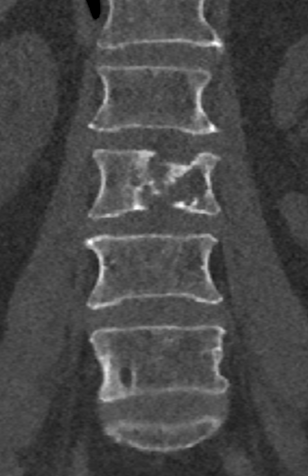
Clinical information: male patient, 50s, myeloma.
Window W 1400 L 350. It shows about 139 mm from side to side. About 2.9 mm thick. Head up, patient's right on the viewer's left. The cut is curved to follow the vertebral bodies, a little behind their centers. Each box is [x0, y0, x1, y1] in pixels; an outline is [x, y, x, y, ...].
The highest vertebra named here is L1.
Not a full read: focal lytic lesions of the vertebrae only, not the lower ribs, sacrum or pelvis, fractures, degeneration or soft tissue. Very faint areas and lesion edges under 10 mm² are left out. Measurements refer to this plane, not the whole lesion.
Coronal CT reformat of the spine, conventional image; non-contrast, dual-layer spectral CT.
The image shows L1 to L5.
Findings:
[{"label": "osteolytic lesion", "size": "partly visible", "location": "[177, 0, 198, 11]"},
{"label": "osteolytic lesion", "size": "10 by 4 mm", "location": "[111, 92, 133, 100]"},
{"label": "osteolytic lesion", "size": "6 by 4 mm", "location": "[106, 174, 115, 187]"},
{"label": "osteolytic lesion", "size": "30 by 14 mm", "location": "seen as 2 separate areas, of which the first was measured, outline [196, 169, 202, 172, 204, 178, 202, 200, 192, 197, 173, 201, 166, 206, 154, 206, 147, 204, 143, 199, 141, 193, 143, 186, 150, 188, 148, 192, 151, 195, 167, 194, 170, 186, 174, 185, 181, 178, 188, 177] and outline [152, 158, 160, 160, 167, 167, 167, 170, 159, 180, 163, 185, 163, 188, 158, 188, 158, 182, 152, 176, 153, 172, 148, 170, 149, 162]"},
{"label": "osteolytic lesion", "size": "8 by 5 mm", "location": "[104, 254, 115, 271]"},
{"label": "osteolytic lesion", "size": "8 by 5 mm", "location": "[186, 257, 200, 270]"},
{"label": "osteolytic lesion", "size": "9 by 5 mm", "location": "[121, 368, 131, 386]"}]